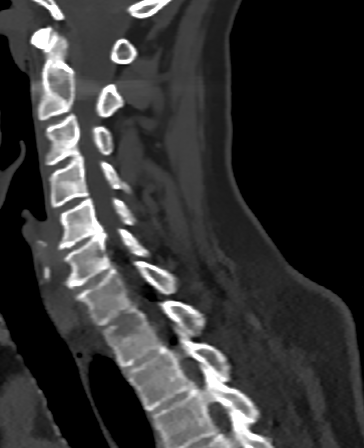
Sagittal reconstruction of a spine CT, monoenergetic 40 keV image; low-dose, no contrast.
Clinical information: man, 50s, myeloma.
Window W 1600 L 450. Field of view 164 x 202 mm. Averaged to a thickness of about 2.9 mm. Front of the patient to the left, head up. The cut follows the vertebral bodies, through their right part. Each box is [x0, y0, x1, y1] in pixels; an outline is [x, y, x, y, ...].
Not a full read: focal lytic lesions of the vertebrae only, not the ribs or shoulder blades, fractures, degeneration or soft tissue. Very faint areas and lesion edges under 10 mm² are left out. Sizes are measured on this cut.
The image shows C1 to T4.
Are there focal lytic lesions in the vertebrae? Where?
[{"label": "lytic lesion", "size": "8 by 6 mm", "location": "[54, 83, 68, 98]"},
{"label": "lytic lesion", "size": "13 by 10 mm", "location": "[114, 314, 139, 335]"}]